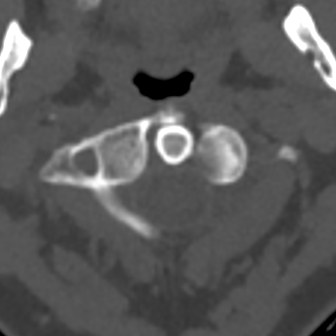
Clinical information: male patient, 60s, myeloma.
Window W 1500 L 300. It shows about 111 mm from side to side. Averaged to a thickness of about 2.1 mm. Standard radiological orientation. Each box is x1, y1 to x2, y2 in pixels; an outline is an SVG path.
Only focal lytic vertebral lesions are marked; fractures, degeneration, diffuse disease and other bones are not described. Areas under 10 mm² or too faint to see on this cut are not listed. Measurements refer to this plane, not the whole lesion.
Axial CT of the spine, zoomed in, conventional reconstruction; non-contrast, dual-layer spectral CT.
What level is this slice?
The slice cuts parts of C1 and C2.
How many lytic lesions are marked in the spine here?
No lytic lesion was outlined on this cut.